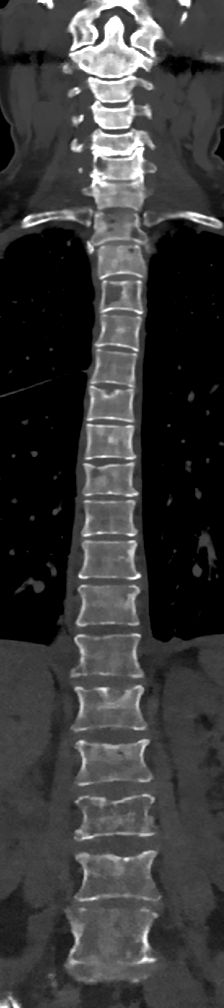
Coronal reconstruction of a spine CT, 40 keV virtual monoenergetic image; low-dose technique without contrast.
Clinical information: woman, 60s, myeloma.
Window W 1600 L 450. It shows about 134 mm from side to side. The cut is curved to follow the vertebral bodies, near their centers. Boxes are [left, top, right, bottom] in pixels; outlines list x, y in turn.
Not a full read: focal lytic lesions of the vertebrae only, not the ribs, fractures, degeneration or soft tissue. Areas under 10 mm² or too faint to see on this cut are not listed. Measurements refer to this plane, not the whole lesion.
Levels shown: C1 to L5.
Vertebrae:
C1: [69, 11, 163, 57]
C2: [63, 16, 153, 77]
C3: [68, 76, 153, 102]
C4: [72, 100, 150, 128]
C5: [71, 129, 153, 154]
C6: [78, 147, 156, 179]
C7: [84, 176, 146, 209]
T1: [92, 212, 146, 244]
T2: [97, 245, 146, 277]
T3: [100, 281, 143, 313]
T4: [95, 315, 141, 350]
T5: [91, 349, 137, 386]
T6: [87, 387, 133, 421]
T7: [84, 425, 135, 458]
T8: [82, 463, 137, 496]
T9: [81, 500, 136, 535]
T10: [78, 540, 140, 579]
T11: [76, 586, 138, 626]
T12: [71, 634, 143, 677]
L1: [71, 686, 145, 730]
L2: [75, 740, 151, 785]
L3: [74, 794, 155, 839]
L4: [74, 851, 159, 900]
L5: [68, 908, 156, 963]
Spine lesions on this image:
Lytic lesion, 9 mm, at [95, 157, 106, 170]. Lytic lesion, 7 mm, at [105, 216, 114, 222]. Lytic lesion, 6 mm, at [131, 229, 138, 237]. Lytic lesion, 14 mm, at [105, 285, 121, 304]. 10 mm lytic lesion, at [131, 285, 137, 300]. Lytic lesion, 8 mm, at [90, 469, 102, 476]. 6 mm lytic lesion, at [121, 665, 128, 673]. Lytic lesion, 10 mm, at [86, 692, 102, 701]. 20 mm lytic lesion, seen as 4 separate areas, of which the first was measured, outline [141, 797, 148, 798, 148, 803, 146, 803, 143, 807, 143, 822, 139, 823, 136, 821, 136, 813, 130, 810, 127, 812, 127, 816, 123, 818, 123, 816, 117, 810, 118, 804, 130, 804, 135, 799, 139, 799], [81, 799, 101, 818], [89, 822, 96, 834] and [103, 805, 114, 814].
In all, nine lytic lesions on this image. The largest measures 20 mm.